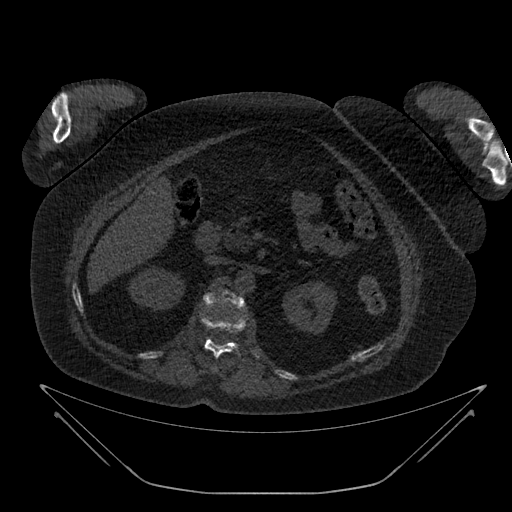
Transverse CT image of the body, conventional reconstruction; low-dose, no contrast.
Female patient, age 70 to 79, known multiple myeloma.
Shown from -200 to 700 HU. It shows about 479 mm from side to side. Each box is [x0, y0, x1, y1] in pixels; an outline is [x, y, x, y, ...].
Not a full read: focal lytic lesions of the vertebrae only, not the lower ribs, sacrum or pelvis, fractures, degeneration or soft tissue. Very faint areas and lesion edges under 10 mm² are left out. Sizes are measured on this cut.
Region: lumbar spine.
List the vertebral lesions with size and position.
No lytic lesion is recorded on this cut.